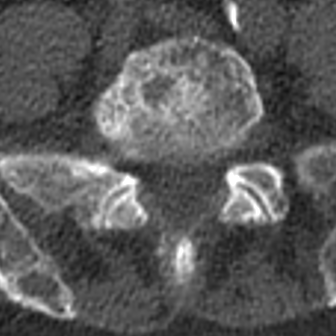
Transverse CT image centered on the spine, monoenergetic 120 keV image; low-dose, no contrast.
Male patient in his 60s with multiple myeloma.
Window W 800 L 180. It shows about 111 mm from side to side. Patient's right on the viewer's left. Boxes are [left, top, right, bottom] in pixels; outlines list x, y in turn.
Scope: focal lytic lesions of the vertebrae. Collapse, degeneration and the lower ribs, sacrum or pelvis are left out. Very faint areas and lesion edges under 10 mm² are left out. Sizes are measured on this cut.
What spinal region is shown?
Region: lumbar spine.
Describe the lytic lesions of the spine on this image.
18 mm lytic lesion, outline [197, 44, 201, 47, 208, 44, 210, 51, 218, 51, 226, 59, 223, 67, 229, 74, 227, 77, 218, 70, 217, 64, 211, 71, 209, 58, 200, 50, 196, 54, 196, 63, 186, 58, 183, 49, 186, 46, 192, 48].